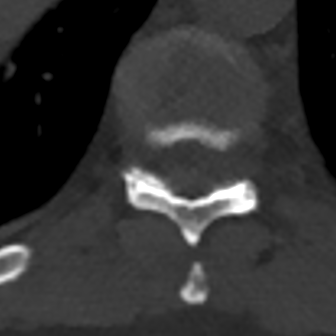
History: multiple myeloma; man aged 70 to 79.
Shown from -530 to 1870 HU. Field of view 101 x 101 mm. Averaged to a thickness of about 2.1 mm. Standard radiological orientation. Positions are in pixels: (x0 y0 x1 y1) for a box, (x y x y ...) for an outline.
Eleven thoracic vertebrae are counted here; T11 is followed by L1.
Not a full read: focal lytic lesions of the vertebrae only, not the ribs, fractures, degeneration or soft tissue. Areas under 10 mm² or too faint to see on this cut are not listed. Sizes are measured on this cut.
Transverse CT image centered on the spine, 40 keV virtual monoenergetic image; unenhanced low-dose dual-energy scan.
Thoracic spine.
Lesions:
No lytic lesion was outlined on this cut.